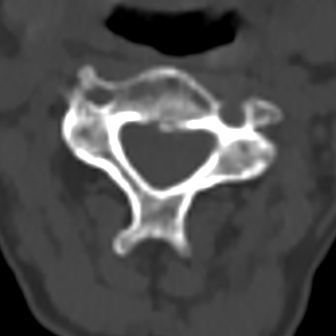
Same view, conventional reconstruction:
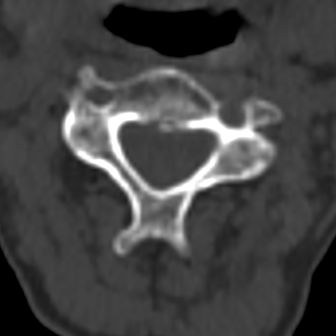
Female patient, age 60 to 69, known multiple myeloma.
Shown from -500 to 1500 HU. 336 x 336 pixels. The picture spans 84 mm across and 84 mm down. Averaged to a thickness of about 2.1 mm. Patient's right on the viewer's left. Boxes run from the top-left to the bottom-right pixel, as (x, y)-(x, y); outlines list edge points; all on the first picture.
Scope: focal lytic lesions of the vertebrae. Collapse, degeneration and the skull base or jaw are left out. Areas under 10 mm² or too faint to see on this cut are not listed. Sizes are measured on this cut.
Top picture: axial CT slice, enlarged on the vertebra, virtual monoenergetic reconstruction at 40 keV; unenhanced low-dose dual-energy scan.
The slice lies in the cervical spine.
Level: C3.
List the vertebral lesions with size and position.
| Finding | Size | Location |
|---|---|---|
| lytic lesion | 6 by 3 mm | (191, 91)-(209, 110) |